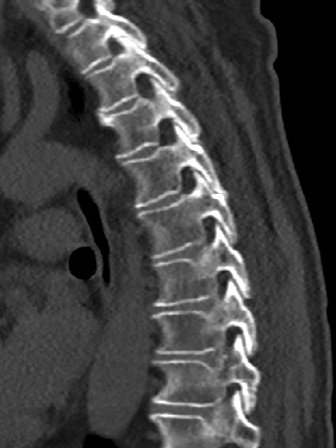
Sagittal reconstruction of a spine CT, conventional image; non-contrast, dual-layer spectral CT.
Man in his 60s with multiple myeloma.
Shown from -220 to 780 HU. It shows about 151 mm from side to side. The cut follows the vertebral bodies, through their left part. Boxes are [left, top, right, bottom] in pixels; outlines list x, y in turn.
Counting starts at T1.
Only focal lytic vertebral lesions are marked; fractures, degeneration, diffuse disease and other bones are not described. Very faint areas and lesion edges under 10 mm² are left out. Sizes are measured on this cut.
The image shows T1 to T10.
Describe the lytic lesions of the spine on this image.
Osteolytic lesion, 6 x 4 mm, at [54, 17, 66, 27].
Summary: one osteolytic lesion.